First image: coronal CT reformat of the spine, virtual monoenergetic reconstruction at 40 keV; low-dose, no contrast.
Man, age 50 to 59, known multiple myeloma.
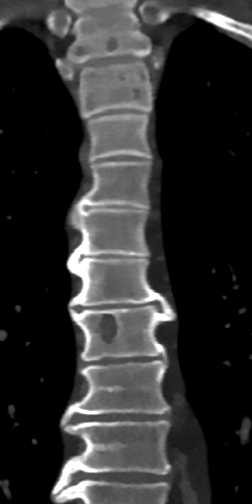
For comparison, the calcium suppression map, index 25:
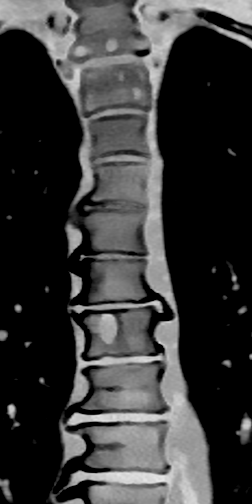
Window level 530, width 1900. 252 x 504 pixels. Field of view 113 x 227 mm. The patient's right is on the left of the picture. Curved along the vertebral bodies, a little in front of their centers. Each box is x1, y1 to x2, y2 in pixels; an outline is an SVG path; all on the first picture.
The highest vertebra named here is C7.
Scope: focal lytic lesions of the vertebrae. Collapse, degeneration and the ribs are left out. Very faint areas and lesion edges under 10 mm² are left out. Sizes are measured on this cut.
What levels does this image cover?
The image shows C7 to T10.
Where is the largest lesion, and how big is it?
13 by 8 mm focal osteolytic lesion, at x1=98 y1=315 x2=116 y2=343.
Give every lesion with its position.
- 6 by 5 mm focal osteolytic lesion, at x1=106 y1=38 x2=117 y2=50.
- 4 by 3 mm focal osteolytic lesion, at x1=134 y1=90 x2=140 y2=98.
- 13 by 8 mm focal osteolytic lesion, at x1=98 y1=315 x2=116 y2=343.